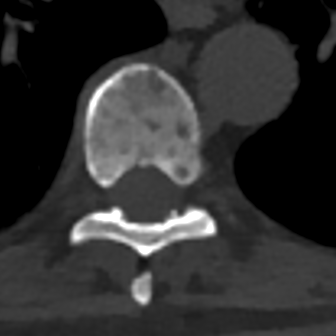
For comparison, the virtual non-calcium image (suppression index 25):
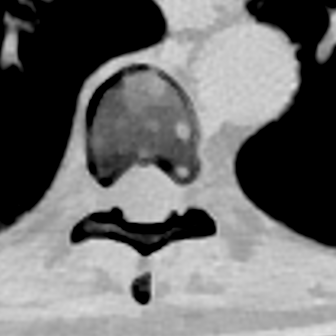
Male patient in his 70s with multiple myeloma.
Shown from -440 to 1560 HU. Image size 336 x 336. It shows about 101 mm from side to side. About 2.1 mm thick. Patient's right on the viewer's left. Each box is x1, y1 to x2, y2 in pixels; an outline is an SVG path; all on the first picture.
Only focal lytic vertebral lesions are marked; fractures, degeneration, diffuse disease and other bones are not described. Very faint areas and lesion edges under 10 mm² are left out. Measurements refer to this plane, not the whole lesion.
First image: axial CT of the spine, zoomed in, 40 keV virtual monoenergetic image; low-dose technique without contrast.
Region: thoracic spine.
The vertebra's cross-section is at x1=70 y1=64 x2=215 y2=255.
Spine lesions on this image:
7 by 4 mm focal osteolytic lesion, at x1=145 y1=71 x2=163 y2=92. Focal osteolytic lesion, 5 by 3 mm, at x1=145 y1=119 x2=160 y2=131.
Summary: two focal osteolytic lesions. Largest: 7 by 4 mm.